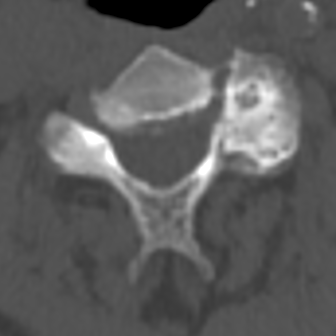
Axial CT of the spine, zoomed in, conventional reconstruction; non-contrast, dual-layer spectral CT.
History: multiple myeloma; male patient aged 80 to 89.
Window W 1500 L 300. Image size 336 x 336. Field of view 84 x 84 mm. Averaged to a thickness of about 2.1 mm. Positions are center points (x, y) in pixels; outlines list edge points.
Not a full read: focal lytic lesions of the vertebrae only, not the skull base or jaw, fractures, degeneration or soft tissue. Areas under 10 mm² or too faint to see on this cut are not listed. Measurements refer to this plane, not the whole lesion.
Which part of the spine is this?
Region: cervical spine.
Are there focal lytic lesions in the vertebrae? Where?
No lytic lesion is recorded on this cut.